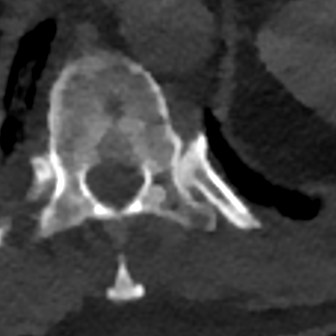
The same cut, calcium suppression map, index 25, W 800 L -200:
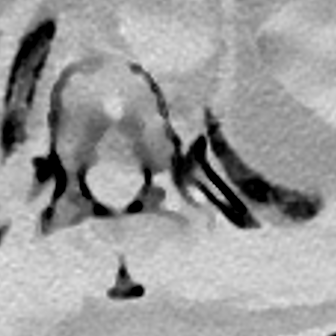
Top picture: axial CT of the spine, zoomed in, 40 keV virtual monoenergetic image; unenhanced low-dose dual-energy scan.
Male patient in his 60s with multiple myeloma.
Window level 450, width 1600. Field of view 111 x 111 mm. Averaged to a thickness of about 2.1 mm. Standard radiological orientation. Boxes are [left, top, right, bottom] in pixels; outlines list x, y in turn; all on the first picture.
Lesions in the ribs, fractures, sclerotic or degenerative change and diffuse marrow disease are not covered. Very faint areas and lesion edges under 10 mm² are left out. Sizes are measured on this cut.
Region: thoracic spine.
The slice cuts parts of T10 and T11.
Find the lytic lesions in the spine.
| Label | Size on this cut | Position |
|---|---|---|
| lytic lesion | 8 by 6 mm | [105, 95, 123, 118] |